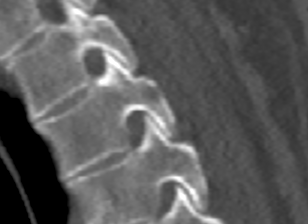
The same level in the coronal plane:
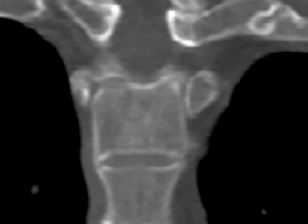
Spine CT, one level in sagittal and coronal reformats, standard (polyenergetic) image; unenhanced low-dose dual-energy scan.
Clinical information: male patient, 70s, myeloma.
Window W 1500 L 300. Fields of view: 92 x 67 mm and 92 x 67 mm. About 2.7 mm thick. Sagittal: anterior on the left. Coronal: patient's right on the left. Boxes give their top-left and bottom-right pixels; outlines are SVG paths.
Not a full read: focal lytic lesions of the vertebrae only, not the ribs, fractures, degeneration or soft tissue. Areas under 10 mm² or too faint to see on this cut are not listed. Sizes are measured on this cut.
Thoracic spine.
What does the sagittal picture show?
Focal lytic lesion, 12 x 9 mm, at x1=70 y1=120 x2=103 y2=157; about 130 HU inside.
Focal lytic lesion, 7 x 4 mm, at x1=108 y1=189 x2=125 y2=205.
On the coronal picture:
Focal lytic lesion, 10 x 6 mm, at x1=99 y1=117 x2=119 y2=148; about 130 HU inside.
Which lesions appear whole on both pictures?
Sagittal x1=70 y1=120 x2=103 y2=157 matches coronal x1=99 y1=117 x2=119 y2=148; AP 10 mm, transverse 6 mm, craniocaudal 11 mm.